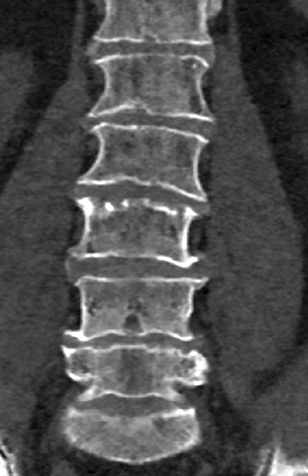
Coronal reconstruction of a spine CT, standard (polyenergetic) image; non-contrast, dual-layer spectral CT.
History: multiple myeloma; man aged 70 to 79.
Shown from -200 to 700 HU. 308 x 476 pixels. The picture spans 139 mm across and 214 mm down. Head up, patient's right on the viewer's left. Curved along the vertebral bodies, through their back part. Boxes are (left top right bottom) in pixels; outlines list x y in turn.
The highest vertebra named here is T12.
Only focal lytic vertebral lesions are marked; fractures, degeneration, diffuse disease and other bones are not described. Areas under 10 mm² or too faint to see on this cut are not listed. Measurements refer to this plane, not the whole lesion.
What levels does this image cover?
The image shows T12 to L5.
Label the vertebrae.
T12: (94 0 212 44); L1: (89 53 212 120); L2: (78 123 207 200); L3: (70 198 198 266); L4: (65 275 206 340); L5: (62 345 208 400)
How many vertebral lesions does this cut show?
Four osteolytic lesions.
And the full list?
Osteolytic lesion, 13 by 6 mm, at (130 67 142 95).
Osteolytic lesion, 9 by 5 mm, at (189 93 201 112).
Osteolytic lesion, 8 by 6 mm, seen as 2 separate areas, of which the first was measured, (102 217 120 231) and (91 224 99 234).
Osteolytic lesion, 7 by 6 mm, at (126 316 138 329).